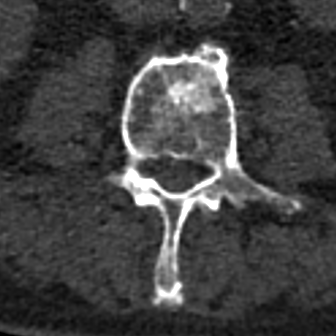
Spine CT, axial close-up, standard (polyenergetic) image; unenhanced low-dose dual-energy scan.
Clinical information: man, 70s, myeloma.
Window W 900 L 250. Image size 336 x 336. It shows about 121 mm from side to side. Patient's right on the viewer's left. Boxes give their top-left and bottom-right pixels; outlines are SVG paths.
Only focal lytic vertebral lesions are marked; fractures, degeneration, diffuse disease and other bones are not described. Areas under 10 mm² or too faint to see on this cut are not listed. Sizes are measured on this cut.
The slice lies in the lumbar spine.
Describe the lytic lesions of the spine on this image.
2.4 x 1.0 cm lytic lesion, outline M154 73H158L164 81L165 92L154 96V103L149 109L151 120L143 131L134 134L128 128V123L136 120L133 114L135 105L133 99L144 93L142 85L144 82L148 83L150 76Z; mean about 50 HU.